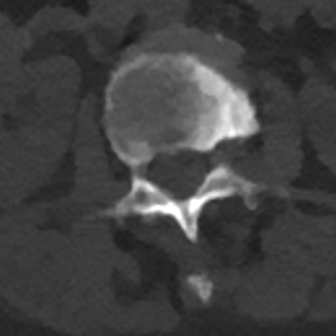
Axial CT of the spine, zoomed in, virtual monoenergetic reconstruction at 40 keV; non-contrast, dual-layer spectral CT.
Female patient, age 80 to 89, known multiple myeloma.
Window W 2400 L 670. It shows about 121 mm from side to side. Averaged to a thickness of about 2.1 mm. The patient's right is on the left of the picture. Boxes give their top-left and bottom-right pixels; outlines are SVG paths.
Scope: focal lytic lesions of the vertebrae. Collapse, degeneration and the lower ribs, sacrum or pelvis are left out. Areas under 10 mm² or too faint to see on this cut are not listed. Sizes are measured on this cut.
The slice lies in the lumbar spine.
The vertebra's cross-section is at x1=103 y1=54 x2=260 y2=240.
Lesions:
No lytic lesion is recorded on this cut.